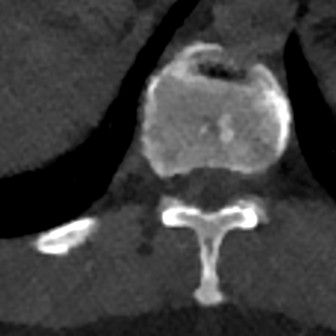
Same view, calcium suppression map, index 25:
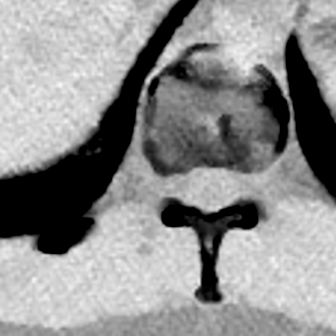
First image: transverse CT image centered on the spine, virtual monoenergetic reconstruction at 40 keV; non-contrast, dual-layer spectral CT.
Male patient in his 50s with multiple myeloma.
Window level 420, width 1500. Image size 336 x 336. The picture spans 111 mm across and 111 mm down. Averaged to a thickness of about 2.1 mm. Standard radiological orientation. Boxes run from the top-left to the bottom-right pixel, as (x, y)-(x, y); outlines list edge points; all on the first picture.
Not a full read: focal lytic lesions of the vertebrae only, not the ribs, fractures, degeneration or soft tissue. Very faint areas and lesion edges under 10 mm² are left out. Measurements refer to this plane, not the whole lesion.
The slice lies in the thoracic spine.
The vertebra's cross-section is at (142, 43)-(292, 303).
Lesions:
No lytic lesion is recorded on this cut.